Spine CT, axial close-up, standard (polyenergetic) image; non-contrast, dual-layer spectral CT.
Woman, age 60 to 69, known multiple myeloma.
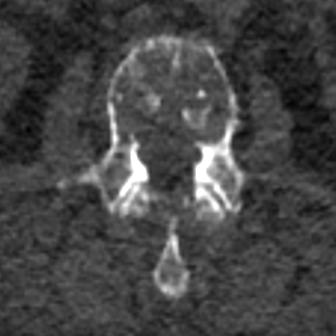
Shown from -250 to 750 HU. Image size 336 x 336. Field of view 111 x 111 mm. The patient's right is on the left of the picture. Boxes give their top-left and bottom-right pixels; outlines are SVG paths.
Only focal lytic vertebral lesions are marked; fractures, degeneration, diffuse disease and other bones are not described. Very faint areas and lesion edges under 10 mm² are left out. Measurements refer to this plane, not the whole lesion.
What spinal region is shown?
Lumbar spine.
The slice cuts parts of L1 and L2.
The vertebra's cross-section is at x1=61 y1=37 x2=245 y2=214.
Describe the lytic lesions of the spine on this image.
Lytic lesion, 40 x 30 mm, outline M145 52L167 58L174 76L185 65L192 69L204 55L212 61L228 87V114L217 140H142L131 132L122 141L116 120V105L122 100L116 90L120 77L142 92L149 111L154 113L161 105L160 97L143 80L146 72L140 56Z.